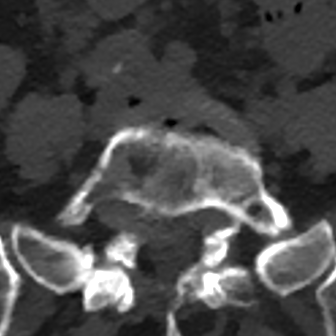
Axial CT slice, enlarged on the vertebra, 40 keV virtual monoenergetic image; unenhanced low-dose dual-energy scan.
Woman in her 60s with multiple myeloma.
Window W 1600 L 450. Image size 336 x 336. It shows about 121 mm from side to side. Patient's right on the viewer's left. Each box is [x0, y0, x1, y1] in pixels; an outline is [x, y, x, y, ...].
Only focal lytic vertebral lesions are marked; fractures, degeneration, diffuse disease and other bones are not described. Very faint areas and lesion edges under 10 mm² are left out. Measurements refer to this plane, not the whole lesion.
Region: lumbar spine.
Lesions:
[{"label": "focal osteolytic lesion", "size": "10 mm", "location": "outline [129, 155, 143, 157, 146, 164, 152, 157, 155, 160, 152, 166, 147, 169, 147, 173, 139, 178, 132, 172, 127, 159]"},
{"label": "focal osteolytic lesion", "size": "9 mm", "location": "[173, 171, 190, 194]"},
{"label": "focal osteolytic lesion", "size": "9 mm", "location": "[210, 165, 228, 187]"}]